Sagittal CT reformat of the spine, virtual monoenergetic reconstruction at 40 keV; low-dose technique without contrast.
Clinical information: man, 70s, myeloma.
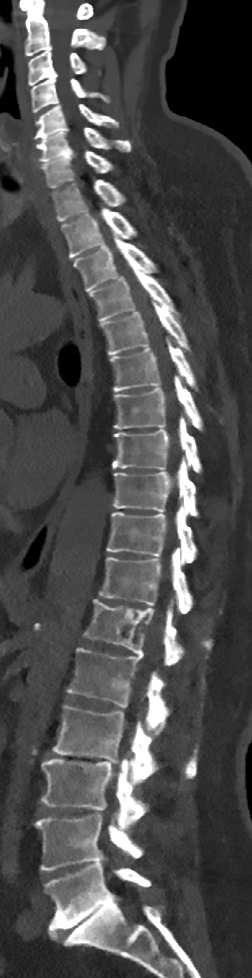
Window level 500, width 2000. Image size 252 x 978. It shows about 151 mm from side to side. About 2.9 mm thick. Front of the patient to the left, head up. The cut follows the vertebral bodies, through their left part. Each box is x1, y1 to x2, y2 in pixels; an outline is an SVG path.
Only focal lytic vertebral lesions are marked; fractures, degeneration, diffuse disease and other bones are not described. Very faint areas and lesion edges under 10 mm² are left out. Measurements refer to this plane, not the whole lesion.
Levels shown: C1 to L5.
Vertebrae:
C1: x1=19 y1=0 x2=92 y2=19
C2: x1=25 y1=0 x2=105 y2=56
C3: x1=28 y1=50 x2=84 y2=85
C4: x1=31 y1=77 x2=108 y2=112
C5: x1=35 y1=104 x2=118 y2=139
C6: x1=36 y1=128 x2=131 y2=161
C7: x1=41 y1=151 x2=111 y2=187
T1: x1=53 y1=181 x2=122 y2=221
T2: x1=62 y1=209 x2=135 y2=257
T3: x1=74 y1=240 x2=156 y2=290
T4: x1=89 y1=267 x2=176 y2=320
T5: x1=101 y1=305 x2=188 y2=353
T6: x1=110 y1=344 x2=195 y2=391
T7: x1=114 y1=377 x2=203 y2=430
T8: x1=112 y1=419 x2=200 y2=472
T9: x1=113 y1=459 x2=196 y2=515
T10: x1=106 y1=507 x2=195 y2=563
T11: x1=99 y1=548 x2=191 y2=613
T12: x1=84 y1=599 x2=208 y2=665
L1: x1=67 y1=648 x2=165 y2=733
L2: x1=53 y1=707 x2=196 y2=783
L3: x1=41 y1=760 x2=144 y2=828
L4: x1=36 y1=814 x2=141 y2=869
L5: x1=45 y1=864 x2=149 y2=931
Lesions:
- Osteolytic lesion, 8 x 5 mm, at x1=121 y1=403 x2=130 y2=415.
- Osteolytic lesion, 6 x 5 mm, at x1=124 y1=437 x2=131 y2=445.
- Osteolytic lesion, 7 x 4 mm, seen as 2 separate areas, of which the first was measured, x1=121 y1=626 x2=128 y2=636 and x1=132 y1=635 x2=137 y2=643.